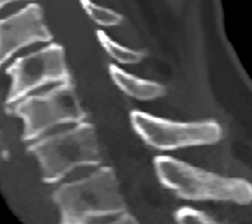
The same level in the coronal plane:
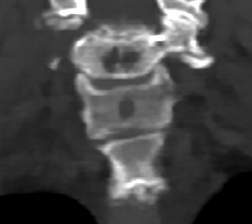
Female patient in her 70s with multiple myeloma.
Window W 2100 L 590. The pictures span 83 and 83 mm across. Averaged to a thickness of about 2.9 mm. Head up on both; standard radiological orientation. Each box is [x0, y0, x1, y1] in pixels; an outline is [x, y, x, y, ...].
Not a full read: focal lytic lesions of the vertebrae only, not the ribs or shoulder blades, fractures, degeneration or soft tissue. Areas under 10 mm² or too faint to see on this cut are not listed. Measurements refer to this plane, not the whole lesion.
Spine CT, one level in sagittal and coronal reformats, 40 keV virtual monoenergetic image; unenhanced low-dose dual-energy scan.
Region: cervical and thoracic spine.
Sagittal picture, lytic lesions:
7 by 6 mm lytic lesion, at [24, 58, 43, 75]. 8 by 4 mm lytic lesion, at [59, 96, 76, 115]. 7 by 5 mm lytic lesion, at [59, 143, 79, 160]. 7 by 4 mm lytic lesion, at [80, 192, 99, 204].
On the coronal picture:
13 by 8 mm lytic lesion, at [101, 47, 139, 72]. Lytic lesion, 6 by 5 mm, at [119, 101, 133, 116].
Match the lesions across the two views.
Sagittal [59, 96, 76, 115] matches coronal [101, 47, 139, 72]; AP 6 mm, transverse 13 mm, craniocaudal 8 mm.
The lesion at [59, 143, 79, 160] (sagittal) is the one at [119, 101, 133, 116] (coronal): 7 mm front to back, 5 mm side to side, 6 mm tall.